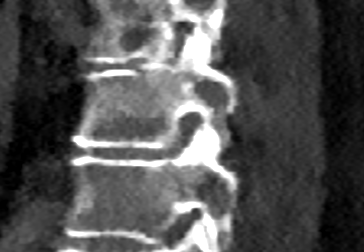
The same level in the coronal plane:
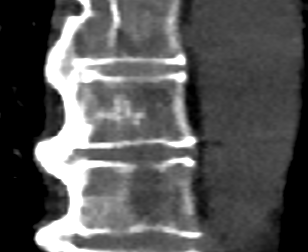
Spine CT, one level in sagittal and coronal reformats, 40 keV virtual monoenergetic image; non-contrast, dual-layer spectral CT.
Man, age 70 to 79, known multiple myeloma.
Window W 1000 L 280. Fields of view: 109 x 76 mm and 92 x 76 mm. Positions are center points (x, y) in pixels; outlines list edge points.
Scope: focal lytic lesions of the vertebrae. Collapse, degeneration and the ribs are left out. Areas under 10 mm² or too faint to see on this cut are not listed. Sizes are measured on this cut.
The pictures show the thoracic spine.
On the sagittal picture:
Focal osteolytic lesion, partly visible, outline (113, 0) (132, 0) (138, 5) (132, 11) (133, 14) (151, 17) (148, 26) (152, 34) (145, 44) (132, 52) (123, 50) (120, 39) (123, 29) (132, 25) (135, 20) (131, 13) (124, 14) (121, 9) (115, 9).
Focal osteolytic lesion, 23 mm, at center (126, 124).
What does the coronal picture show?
Focal osteolytic lesion, partly visible, at center (94, 27).
Focal osteolytic lesion, 10 mm, seen as 2 separate areas, of which the first was measured, outline (118, 29) (126, 31) (141, 51) (131, 55) (125, 48) (118, 49) and center (155, 39).
Focal osteolytic lesion, 19 mm, at center (156, 109).
Focal osteolytic lesion, 18 mm, at center (152, 196).
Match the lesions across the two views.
The lesion at center (126, 124) (sagittal) is the one at center (156, 109) (coronal): 23 mm front to back, 14 mm side to side, 15 mm tall.